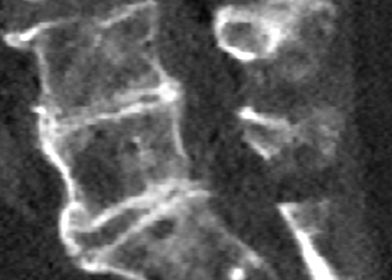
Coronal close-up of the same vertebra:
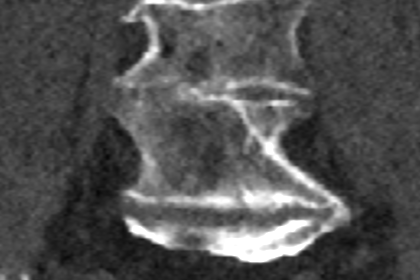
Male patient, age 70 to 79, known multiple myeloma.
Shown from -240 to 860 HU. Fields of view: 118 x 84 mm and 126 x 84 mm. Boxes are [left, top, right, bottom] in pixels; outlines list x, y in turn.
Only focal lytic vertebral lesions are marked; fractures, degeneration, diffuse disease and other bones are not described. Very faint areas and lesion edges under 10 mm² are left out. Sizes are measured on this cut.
Sagittal and coronal CT close-ups of one vertebra, conventional image; low-dose technique without contrast.
Lumbar spine.
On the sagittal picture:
- 13 by 7 mm focal osteolytic lesion, at [50, 29, 72, 70].
- 6 by 3 mm focal osteolytic lesion, at [75, 89, 87, 106].
- 8 by 6 mm focal osteolytic lesion, in 2 parts (size of the first), [121, 19, 148, 38] and outline [128, 63, 132, 64, 135, 73, 125, 77, 126, 84, 117, 88, 105, 87, 106, 83, 114, 78, 113, 70].
- 22 by 14 mm focal osteolytic lesion, at [75, 131, 120, 205].
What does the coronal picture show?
9 by 6 mm focal osteolytic lesion, at [158, 30, 177, 57].
10 by 8 mm focal osteolytic lesion, at [184, 46, 209, 79].
23 by 21 mm focal osteolytic lesion, outline [209, 112, 221, 120, 240, 120, 245, 125, 241, 148, 228, 137, 223, 143, 219, 178, 211, 187, 206, 186, 196, 174, 200, 161, 181, 154, 184, 141, 175, 129, 179, 118, 205, 120].
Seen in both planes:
The lesion at [75, 131, 120, 205] (sagittal) is the one at [175, 112, 245, 187] (coronal): 14 mm front to back, 21 mm side to side, 23 mm tall.